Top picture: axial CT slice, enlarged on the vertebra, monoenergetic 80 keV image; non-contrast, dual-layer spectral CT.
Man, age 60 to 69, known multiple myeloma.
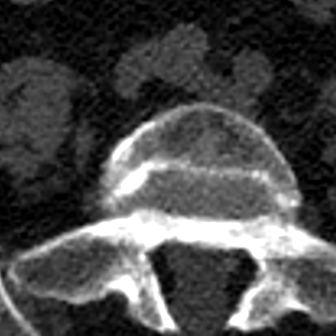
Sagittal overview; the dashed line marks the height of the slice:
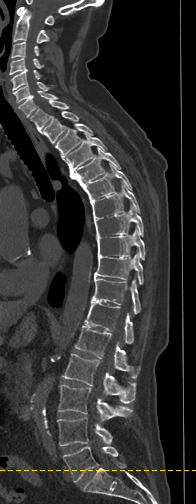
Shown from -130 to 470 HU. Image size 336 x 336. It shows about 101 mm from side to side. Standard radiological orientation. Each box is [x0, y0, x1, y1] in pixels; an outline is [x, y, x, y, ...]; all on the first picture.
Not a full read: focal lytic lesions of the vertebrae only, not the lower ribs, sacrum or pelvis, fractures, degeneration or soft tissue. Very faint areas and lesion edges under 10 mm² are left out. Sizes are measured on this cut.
This is L5.
L5 lies at [102, 102, 300, 205].
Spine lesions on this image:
No lytic lesion is recorded on this cut.